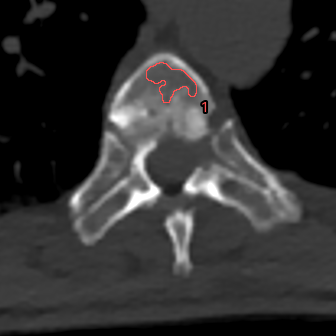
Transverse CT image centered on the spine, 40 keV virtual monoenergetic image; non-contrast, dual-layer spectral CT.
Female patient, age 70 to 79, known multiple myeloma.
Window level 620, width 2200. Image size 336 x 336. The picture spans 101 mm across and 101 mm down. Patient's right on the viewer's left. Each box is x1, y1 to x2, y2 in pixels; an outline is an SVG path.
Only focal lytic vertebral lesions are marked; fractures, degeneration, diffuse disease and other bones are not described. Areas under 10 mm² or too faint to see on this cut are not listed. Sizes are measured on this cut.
The slice lies in the thoracic spine.
The slice cuts parts of T4 and T5.
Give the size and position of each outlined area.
1. Focal osteolytic lesion, 16 by 10 mm, outline M160 63L171 70L182 71L194 83V94L191 95L189 88L182 85L172 91L168 101H164L160 88L166 81L161 79L155 82L147 77V71Z.